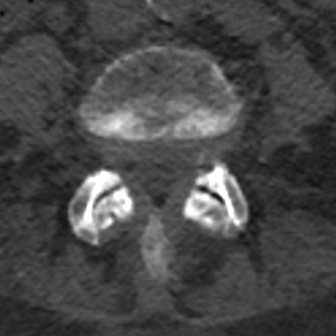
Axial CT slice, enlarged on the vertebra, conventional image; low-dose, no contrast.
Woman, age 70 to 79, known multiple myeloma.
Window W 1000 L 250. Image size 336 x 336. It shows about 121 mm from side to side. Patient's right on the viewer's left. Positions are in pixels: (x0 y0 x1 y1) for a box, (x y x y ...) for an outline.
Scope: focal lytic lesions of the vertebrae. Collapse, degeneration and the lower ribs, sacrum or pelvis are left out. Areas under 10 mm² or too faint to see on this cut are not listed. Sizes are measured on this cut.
Lumbar spine.
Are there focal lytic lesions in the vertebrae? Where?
No focal lytic lesion is marked on this image.